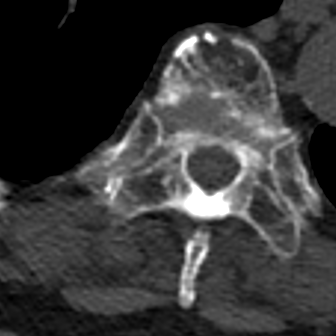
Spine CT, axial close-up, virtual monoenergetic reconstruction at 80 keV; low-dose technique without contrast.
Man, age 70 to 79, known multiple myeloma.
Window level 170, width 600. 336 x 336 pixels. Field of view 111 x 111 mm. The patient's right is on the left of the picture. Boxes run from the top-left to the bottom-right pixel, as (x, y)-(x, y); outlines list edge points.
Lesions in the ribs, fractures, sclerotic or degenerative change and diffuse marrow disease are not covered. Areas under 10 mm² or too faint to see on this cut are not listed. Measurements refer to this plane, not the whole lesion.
Thoracic spine.
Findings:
22 x 12 mm focal lytic lesion, outline (222, 39) (228, 40) (236, 48) (254, 57) (259, 68) (257, 76) (251, 82) (241, 80) (237, 86) (232, 84) (233, 81) (240, 79) (235, 73) (235, 67) (244, 63) (240, 57) (232, 62) (227, 62) (221, 56) (216, 56) (209, 62) (203, 59) (200, 43) (208, 42) (215, 45). Focal lytic lesion, 8 x 5 mm, at (253, 200)-(269, 222).
In all, two focal lytic lesions on this image. Largest: 22 x 12 mm.